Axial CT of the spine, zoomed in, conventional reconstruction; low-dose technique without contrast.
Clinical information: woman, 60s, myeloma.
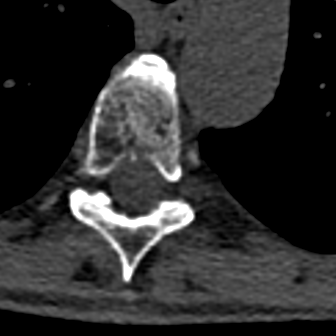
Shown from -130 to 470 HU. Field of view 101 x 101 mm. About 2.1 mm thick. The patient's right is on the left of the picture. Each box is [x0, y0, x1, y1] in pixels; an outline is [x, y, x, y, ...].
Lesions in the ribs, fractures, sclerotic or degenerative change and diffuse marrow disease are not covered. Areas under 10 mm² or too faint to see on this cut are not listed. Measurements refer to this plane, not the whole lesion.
The slice lies in the thoracic spine.
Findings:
10 x 7 mm focal lytic lesion, at [98, 132, 122, 164].
Total: one focal lytic lesion.